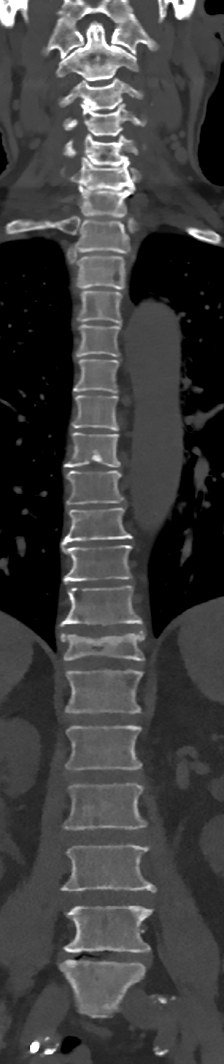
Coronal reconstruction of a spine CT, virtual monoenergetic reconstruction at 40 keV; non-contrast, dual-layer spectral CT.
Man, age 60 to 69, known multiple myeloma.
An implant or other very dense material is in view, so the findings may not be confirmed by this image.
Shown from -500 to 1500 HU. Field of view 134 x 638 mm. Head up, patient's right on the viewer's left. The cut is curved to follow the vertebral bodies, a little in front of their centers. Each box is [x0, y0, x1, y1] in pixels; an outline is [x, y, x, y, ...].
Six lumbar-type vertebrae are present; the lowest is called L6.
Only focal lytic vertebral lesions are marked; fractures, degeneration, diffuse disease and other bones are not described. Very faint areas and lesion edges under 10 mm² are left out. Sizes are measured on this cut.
Levels shown: C1 to L6.
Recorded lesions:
| Label | Size on this cut | Position |
|---|---|---|
| focal osteolytic lesion | 6 by 5 mm | seen as 2 separate areas, of which the first was measured, [100, 53, 107, 63] and [87, 53, 94, 62] |
| focal osteolytic lesion | 7 by 3 mm | [94, 118, 104, 122] |
| focal osteolytic lesion | 9 by 6 mm | [100, 149, 110, 160] |
| focal osteolytic lesion | 17 by 10 mm | [89, 193, 114, 210] |
| focal osteolytic lesion | 7 by 5 mm | [113, 271, 120, 281] |
| focal osteolytic lesion | 10 by 5 mm | [86, 297, 94, 311] |
| focal osteolytic lesion | 7 by 5 mm | [75, 589, 82, 600] |
| focal osteolytic lesion | 7 by 4 mm | [127, 678, 134, 688] |
| focal osteolytic lesion | 6 by 3 mm | [93, 817, 97, 825] |